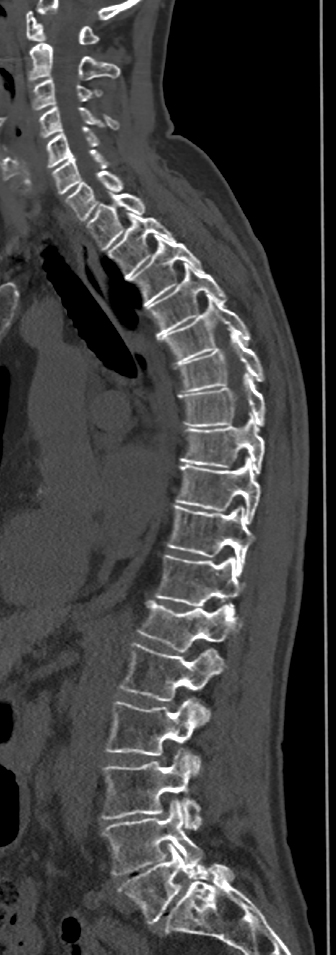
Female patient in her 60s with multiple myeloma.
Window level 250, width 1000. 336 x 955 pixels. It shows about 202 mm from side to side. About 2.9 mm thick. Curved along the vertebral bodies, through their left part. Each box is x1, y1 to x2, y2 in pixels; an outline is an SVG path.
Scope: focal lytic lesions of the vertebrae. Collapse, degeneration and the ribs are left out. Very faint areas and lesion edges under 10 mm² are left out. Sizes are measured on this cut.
Sagittal CT reformat of the spine, standard (polyenergetic) image; non-contrast, dual-layer spectral CT.
Levels shown: C1 to L5.
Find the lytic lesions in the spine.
5 by 4 mm focal lytic lesion, at x1=82 y1=64 x2=89 y2=70. 6 by 5 mm focal lytic lesion, at x1=39 y1=85 x2=49 y2=92. Focal lytic lesion, 4 by 3 mm, at x1=63 y1=168 x2=68 y2=174. Focal lytic lesion, 14 by 6 mm, at x1=92 y1=221 x2=109 y2=242. Focal lytic lesion, 7 by 5 mm, seen as 2 separate areas, of which the first was measured, x1=127 y1=255 x2=135 y2=265 and x1=120 y1=245 x2=127 y2=252. 9 by 6 mm focal lytic lesion, at x1=208 y1=475 x2=218 y2=487. Focal lytic lesion, 17 by 12 mm, seen as 2 separate areas, of which the first was measured, x1=203 y1=518 x2=230 y2=538 and x1=195 y1=526 x2=200 y2=537. Focal lytic lesion, 7 by 3 mm, at x1=169 y1=567 x2=176 y2=577. 8 by 5 mm focal lytic lesion, at x1=195 y1=567 x2=203 y2=579. Focal lytic lesion, 10 by 5 mm, at x1=189 y1=618 x2=198 y2=633. 17 by 9 mm focal lytic lesion, at x1=133 y1=659 x2=148 y2=686. Focal lytic lesion, 14 by 6 mm, at x1=116 y1=724 x2=125 y2=747. 14 by 7 mm focal lytic lesion, at x1=127 y1=798 x2=148 y2=809. 18 by 12 mm focal lytic lesion, outline M152 871H156L163 879V888L166 893L165 898H162L156 894L154 885L142 884L147 883L149 881V877Z.
Summary: 14 focal lytic lesions.